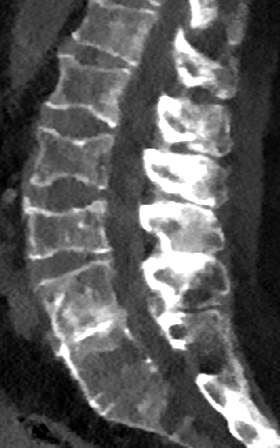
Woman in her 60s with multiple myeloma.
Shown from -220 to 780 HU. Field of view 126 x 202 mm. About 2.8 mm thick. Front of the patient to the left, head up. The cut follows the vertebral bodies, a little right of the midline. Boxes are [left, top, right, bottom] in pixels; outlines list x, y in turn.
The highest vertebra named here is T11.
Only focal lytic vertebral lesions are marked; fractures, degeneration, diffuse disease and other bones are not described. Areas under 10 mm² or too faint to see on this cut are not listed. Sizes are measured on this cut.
Sagittal CT reformat of the spine, monoenergetic 40 keV image; low-dose, no contrast.
Vertebrae in view: T11 to L5.
Spine lesions on this image:
14 mm focal lytic lesion, at [35, 216, 56, 244]. 15 mm focal lytic lesion, outline [96, 267, 100, 267, 105, 274, 103, 284, 106, 285, 107, 288, 104, 295, 90, 286, 89, 281, 83, 282, 78, 278, 78, 275, 82, 272, 90, 271]. Focal lytic lesion, 10 mm, at [207, 268, 223, 289]. Focal lytic lesion, 11 mm, at [122, 341, 138, 360].
Summary: four focal lytic lesions.